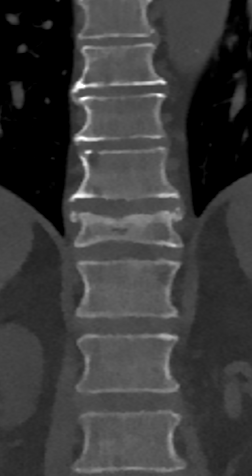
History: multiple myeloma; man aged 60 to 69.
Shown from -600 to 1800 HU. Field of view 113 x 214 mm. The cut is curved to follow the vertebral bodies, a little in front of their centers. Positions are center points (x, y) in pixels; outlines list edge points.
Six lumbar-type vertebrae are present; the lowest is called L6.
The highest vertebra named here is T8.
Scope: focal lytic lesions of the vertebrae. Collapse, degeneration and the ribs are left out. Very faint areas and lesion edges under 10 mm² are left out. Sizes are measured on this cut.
Coronal reconstruction of a spine CT, 40 keV virtual monoenergetic image; unenhanced low-dose dual-energy scan.
The image shows T8 to L3.
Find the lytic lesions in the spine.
[{"label": "osteolytic lesion", "size": "0.7 x 0.5 cm", "location": "center (93, 158)"},
{"label": "osteolytic lesion", "size": "0.7 x 0.4 cm", "location": "center (163, 277)"}]